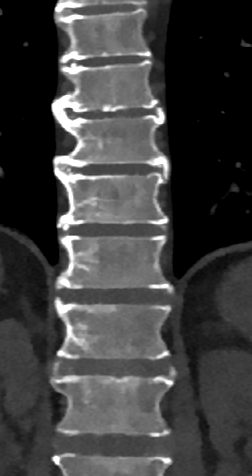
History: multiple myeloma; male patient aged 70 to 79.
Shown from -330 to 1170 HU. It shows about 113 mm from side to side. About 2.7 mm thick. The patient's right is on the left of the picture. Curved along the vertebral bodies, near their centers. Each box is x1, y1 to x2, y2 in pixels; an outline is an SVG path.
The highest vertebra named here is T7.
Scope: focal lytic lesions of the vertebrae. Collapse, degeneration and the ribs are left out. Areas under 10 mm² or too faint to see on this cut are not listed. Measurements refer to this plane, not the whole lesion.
Coronal reconstruction of a spine CT, 40 keV virtual monoenergetic image; low-dose technique without contrast.
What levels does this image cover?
Vertebrae in view: T7 to L3.
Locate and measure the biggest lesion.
- Focal lytic lesion, 5 x 3 mm, at x1=111 y1=190 x2=118 y2=200.